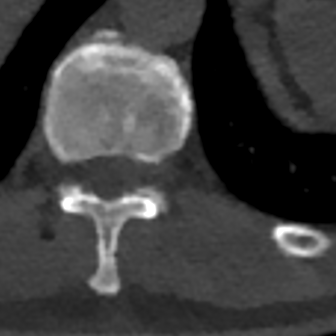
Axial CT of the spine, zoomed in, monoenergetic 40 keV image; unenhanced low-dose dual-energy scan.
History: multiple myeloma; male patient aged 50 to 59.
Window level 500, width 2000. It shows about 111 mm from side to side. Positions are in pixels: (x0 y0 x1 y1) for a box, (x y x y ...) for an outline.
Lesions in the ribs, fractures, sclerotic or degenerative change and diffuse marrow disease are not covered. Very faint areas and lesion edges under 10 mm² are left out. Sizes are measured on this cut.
Thoracic spine.
The vertebra's cross-section is at (43 41 190 291).
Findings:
No lytic lesion was outlined on this cut.